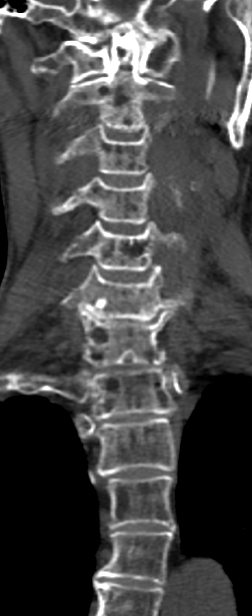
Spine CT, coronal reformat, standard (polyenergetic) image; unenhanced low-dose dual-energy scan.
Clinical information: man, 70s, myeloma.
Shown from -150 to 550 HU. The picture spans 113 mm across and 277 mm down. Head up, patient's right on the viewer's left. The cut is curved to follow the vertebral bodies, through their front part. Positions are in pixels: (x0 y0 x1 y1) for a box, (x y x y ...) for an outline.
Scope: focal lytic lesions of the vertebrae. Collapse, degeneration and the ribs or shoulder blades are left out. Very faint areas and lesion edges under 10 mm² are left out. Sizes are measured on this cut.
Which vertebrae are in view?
Levels shown: C1 to T5.
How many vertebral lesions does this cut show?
21 focal lytic lesions.
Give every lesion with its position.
- Focal lytic lesion, 1.0 x 0.5 cm, at (35 57 57 68).
- Focal lytic lesion, 1.5 x 0.7 cm, outline (169 39 173 42 170 53 160 69 153 68 148 61 152 58 152 55 156 50).
- Focal lytic lesion, 1.6 x 1.0 cm, outline (120 85 123 86 125 89 124 92 127 95 130 93 129 88 134 91 130 101 122 107 113 104 115 95 111 91 105 95 101 95 98 92 98 89 102 87 108 87 111 90).
- Focal lytic lesion, 0.5 x 0.4 cm, at (117 47 125 57).
- Focal lytic lesion, 0.6 x 0.3 cm, at (119 65 131 71).
- Focal lytic lesion, 1.1 x 0.4 cm, seen as 2 separate areas, of which the first was measured, (114 146 137 154) and (102 143 112 151).
- Focal lytic lesion, 0.4 x 0.3 cm, at (91 186 99 193).
- Focal lytic lesion, 0.9 x 0.4 cm, seen as 2 separate areas, of which the first was measured, (117 192 136 201) and (125 204 136 211).
- Focal lytic lesion, 0.8 x 0.5 cm, at (102 243 114 258).
- Focal lytic lesion, 1.3 x 0.8 cm, at (121 240 148 258).
- Focal lytic lesion, 0.8 x 0.7 cm, at (91 327 108 342).
- Focal lytic lesion, 0.7 x 0.5 cm, at (91 347 103 360).
- Focal lytic lesion, 0.7 x 0.5 cm, at (143 350 157 360).
- Focal lytic lesion, 0.6 x 0.4 cm, at (103 399 114 410).
- Focal lytic lesion, 1.2 x 0.6 cm, seen as 2 separate areas, of which the first was measured, (126 375 147 394) and (106 378 118 392).
- Focal lytic lesion, 1.5 x 0.5 cm, at (154 375 168 406).
- Focal lytic lesion, 0.8 x 0.4 cm, seen as 2 separate areas, of which the first was measured, (129 433 138 448) and (118 448 127 460).
- Focal lytic lesion, 0.4 x 0.4 cm, at (144 427 153 435).
- Focal lytic lesion, 1.4 x 0.6 cm, at (115 487 129 518).
- Focal lytic lesion, 0.7 x 0.5 cm, at (139 483 153 495).
- Focal lytic lesion, 2.4 x 1.6 cm, outline (158 536 164 538 164 544 162 546 162 556 156 560 157 571 155 573 148 573 144 567 140 570 121 570 119 562 124 554 129 560 136 560 139 558 150 559 152 557 152 553 149 549 143 548 135 543 139 537).